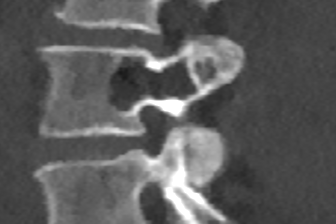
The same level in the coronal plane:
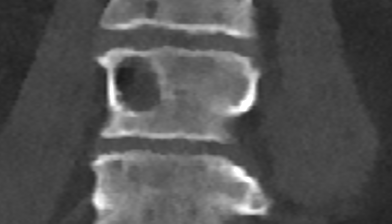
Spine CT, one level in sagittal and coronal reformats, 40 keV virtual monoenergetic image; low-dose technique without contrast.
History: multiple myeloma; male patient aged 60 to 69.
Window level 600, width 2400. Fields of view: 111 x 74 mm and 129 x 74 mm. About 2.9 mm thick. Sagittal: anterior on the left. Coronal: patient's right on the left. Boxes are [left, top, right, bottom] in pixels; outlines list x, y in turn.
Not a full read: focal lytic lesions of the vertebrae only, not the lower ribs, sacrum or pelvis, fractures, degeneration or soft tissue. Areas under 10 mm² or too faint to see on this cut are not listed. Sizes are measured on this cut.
Region: lumbar spine.
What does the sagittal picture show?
Lytic lesion, 28 x 17 mm, outline [126, 57, 132, 62, 140, 62, 153, 73, 161, 73, 181, 63, 194, 90, 183, 96, 164, 94, 155, 97, 146, 92, 132, 101, 126, 110, 120, 110, 110, 101, 113, 93, 110, 76, 119, 69].
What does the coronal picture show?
Partly shown lytic lesion, at [146, 0, 156, 17]. Lytic lesion, 18 x 14 mm, at [116, 57, 159, 110].
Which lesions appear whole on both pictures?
Sagittal [110, 57, 194, 110] matches coronal [116, 57, 159, 110]; AP 28 mm, transverse 14 mm, craniocaudal 18 mm.